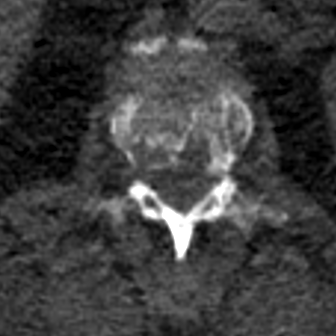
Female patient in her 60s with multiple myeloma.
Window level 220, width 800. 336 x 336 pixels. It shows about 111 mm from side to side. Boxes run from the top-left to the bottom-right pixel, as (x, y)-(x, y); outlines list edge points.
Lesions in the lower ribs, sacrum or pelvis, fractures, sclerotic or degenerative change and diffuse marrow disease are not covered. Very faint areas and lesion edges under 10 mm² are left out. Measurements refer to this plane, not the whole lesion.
Axial CT of the spine, zoomed in, conventional reconstruction; unenhanced low-dose dual-energy scan.
Lumbar spine.
Vertebra: (86, 92)-(286, 256).
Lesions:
| Finding | Size | Location |
|---|---|---|
| focal lytic lesion | 1.2 x 1.0 cm | seen as 3 separate areas, of which the first was measured, outline (189, 136) (195, 138) (201, 136) (209, 143) (209, 161) (201, 171) (189, 171) (181, 167) (179, 154) (186, 146), outline (143, 140) (144, 146) (149, 151) (158, 149) (161, 155) (156, 161) (145, 165) (137, 162) (130, 148) and (231, 131)-(244, 149) |